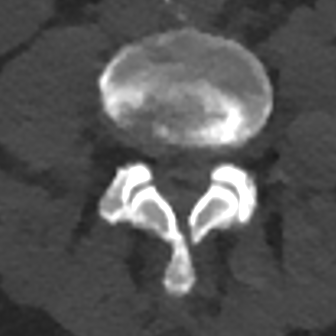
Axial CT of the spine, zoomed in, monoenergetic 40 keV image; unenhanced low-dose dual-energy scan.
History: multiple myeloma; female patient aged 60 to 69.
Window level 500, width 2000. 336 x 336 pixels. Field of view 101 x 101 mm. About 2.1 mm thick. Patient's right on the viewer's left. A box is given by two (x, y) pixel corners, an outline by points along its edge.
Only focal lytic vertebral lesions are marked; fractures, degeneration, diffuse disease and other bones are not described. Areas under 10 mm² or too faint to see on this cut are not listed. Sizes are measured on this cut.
Region: lumbar spine.
The vertebra's cross-section is at (98, 27)-(272, 293).
Lesions:
No lytic lesion was outlined on this cut.